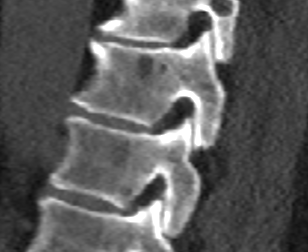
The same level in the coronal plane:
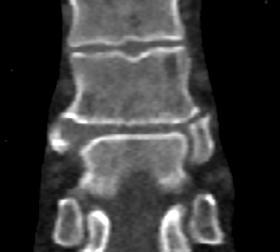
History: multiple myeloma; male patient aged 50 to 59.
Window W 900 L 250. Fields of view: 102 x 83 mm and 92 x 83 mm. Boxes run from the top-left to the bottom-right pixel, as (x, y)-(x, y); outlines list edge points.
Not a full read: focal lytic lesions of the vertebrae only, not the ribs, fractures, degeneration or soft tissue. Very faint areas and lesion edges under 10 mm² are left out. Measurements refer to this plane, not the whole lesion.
Spine CT, one level in sagittal and coronal reformats, standard (polyenergetic) image; low-dose, no contrast.
Region: thoracic spine.
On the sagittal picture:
- Osteolytic lesion, 8 by 6 mm, at (135, 55)-(152, 77).
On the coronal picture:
Osteolytic lesion, 7 by 3 mm, at (82, 94)-(91, 114).
Osteolytic lesion, 8 by 3 mm, at (165, 54)-(175, 78).
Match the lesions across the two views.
Sagittal (135, 55)-(152, 77) matches coronal (165, 54)-(175, 78); AP 6 mm, transverse 3 mm, craniocaudal 8 mm.